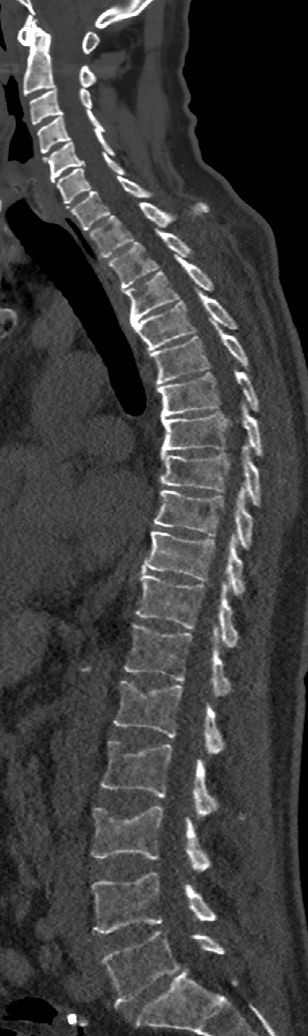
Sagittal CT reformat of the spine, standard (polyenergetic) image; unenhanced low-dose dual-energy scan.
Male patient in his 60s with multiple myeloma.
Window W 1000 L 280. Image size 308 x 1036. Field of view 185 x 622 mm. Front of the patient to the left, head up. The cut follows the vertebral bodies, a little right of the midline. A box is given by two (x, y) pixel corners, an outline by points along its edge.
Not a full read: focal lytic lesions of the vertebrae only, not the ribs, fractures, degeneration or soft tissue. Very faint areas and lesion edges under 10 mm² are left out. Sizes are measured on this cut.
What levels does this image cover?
The image shows C1 to L5.
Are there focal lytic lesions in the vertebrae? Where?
- Focal lytic lesion, 7 by 5 mm, at (103, 223)-(111, 231).
- Focal lytic lesion, 7 by 5 mm, at (133, 263)-(141, 273).
- Focal lytic lesion, 5 by 4 mm, at (141, 252)-(148, 259).
- Focal lytic lesion, 10 by 6 mm, at (133, 287)-(147, 297).
- Focal lytic lesion, 8 by 6 mm, at (145, 295)-(156, 305).
- Focal lytic lesion, 14 by 10 mm, at (142, 321)-(161, 341).
- Focal lytic lesion, 10 by 7 mm, at (162, 359)-(176, 373).
- Focal lytic lesion, 6 by 5 mm, at (180, 391)-(187, 400).
- Focal lytic lesion, 8 by 5 mm, at (201, 380)-(210, 389).
- Focal lytic lesion, 12 by 10 mm, at (202, 429)-(221, 446).
- Focal lytic lesion, 16 by 12 mm, at (171, 460)-(196, 479).
- Focal lytic lesion, 8 by 7 mm, at (162, 511)-(174, 523).
- Focal lytic lesion, 4 by 3 mm, at (185, 500)-(191, 505).
- Focal lytic lesion, 9 by 6 mm, at (198, 504)-(209, 517).
- Focal lytic lesion, 5 by 4 mm, at (193, 548)-(200, 556).
- Focal lytic lesion, 6 by 4 mm, at (179, 613)-(187, 620).
- Focal lytic lesion, 6 by 2 mm, at (161, 726)-(170, 730).
- Focal lytic lesion, 7 by 6 mm, at (110, 774)-(119, 784).
- Focal lytic lesion, 7 by 4 mm, at (116, 885)-(127, 891).
- Focal lytic lesion, 18 by 12 mm, seen as 2 separate areas, of which the first was measured, (132, 899)-(161, 918) and (142, 888)-(153, 892).
- Focal lytic lesion, 12 by 8 mm, at (155, 954)-(173, 968).